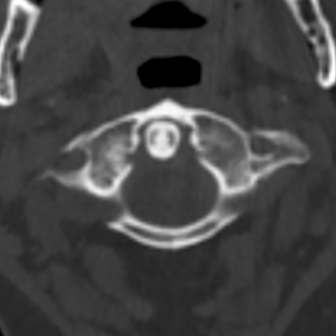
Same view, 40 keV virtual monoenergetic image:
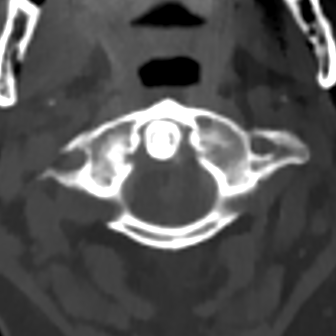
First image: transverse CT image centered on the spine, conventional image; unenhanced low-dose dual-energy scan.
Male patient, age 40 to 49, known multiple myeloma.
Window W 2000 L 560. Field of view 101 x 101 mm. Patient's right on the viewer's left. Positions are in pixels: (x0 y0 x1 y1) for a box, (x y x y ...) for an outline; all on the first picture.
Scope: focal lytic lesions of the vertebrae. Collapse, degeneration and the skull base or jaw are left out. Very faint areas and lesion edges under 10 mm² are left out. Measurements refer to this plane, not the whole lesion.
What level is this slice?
Levels in the slice: C1 and C2.
Vertebra: (46 99 308 247).
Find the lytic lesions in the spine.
No lytic lesion is recorded on this cut.